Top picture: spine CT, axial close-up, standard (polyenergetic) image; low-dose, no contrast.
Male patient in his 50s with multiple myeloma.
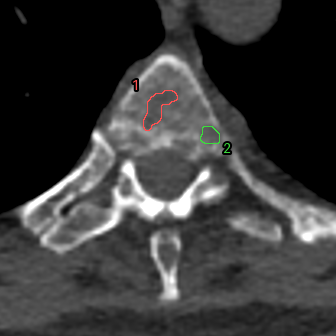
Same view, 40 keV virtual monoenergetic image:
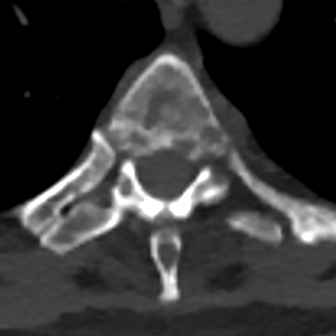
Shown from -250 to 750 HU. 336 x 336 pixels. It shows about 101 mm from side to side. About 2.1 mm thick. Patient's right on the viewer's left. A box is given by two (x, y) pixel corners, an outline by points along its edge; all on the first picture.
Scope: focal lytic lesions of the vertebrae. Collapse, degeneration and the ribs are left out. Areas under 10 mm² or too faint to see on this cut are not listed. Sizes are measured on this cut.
The slice lies in the thoracic spine.
Levels in the slice: T5 and T6.
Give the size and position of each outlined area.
1. 14 x 6 mm focal lytic lesion, outline (165, 91) (173, 92) (176, 98) (160, 105) (159, 119) (146, 129) (144, 120) (148, 113) (148, 102) (156, 94).
2. Focal lytic lesion, 6 x 5 mm, at (201, 127)-(218, 142).